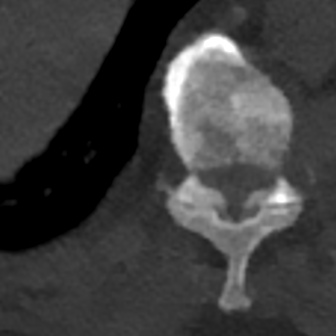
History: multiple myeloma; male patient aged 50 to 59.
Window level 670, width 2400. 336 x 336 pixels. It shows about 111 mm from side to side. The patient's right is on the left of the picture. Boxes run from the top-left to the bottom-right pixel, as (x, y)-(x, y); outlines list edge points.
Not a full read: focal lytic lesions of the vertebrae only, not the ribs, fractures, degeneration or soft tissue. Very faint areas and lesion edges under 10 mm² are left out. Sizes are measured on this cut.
Axial CT slice, enlarged on the vertebra, 40 keV virtual monoenergetic image; non-contrast, dual-layer spectral CT.
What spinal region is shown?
The slice lies in the thoracic spine.
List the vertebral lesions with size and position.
No focal lytic lesion is marked on this image.